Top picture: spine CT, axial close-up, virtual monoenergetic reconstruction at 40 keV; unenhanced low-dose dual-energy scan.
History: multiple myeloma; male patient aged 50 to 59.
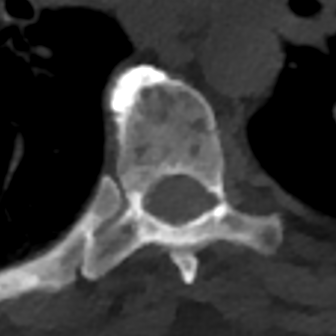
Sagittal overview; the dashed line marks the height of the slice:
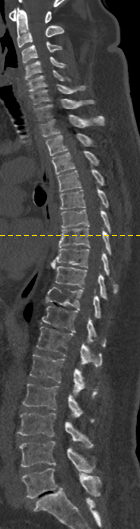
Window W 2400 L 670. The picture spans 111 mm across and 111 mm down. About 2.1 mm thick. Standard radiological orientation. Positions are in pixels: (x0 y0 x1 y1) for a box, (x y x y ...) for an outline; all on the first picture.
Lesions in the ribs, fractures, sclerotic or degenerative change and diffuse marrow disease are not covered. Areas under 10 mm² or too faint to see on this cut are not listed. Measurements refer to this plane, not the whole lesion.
Levels in the slice: T6 and T7.
T7 lies at (81 65 281 277).
Recorded lesions:
| Finding | Size | Location |
|---|---|---|
| focal lytic lesion | 5 by 3 mm | (135 145 147 157) |
| focal lytic lesion | 7 by 3 mm | (158 87 174 105) |
| focal lytic lesion | 5 by 5 mm | (191 118 205 132) |